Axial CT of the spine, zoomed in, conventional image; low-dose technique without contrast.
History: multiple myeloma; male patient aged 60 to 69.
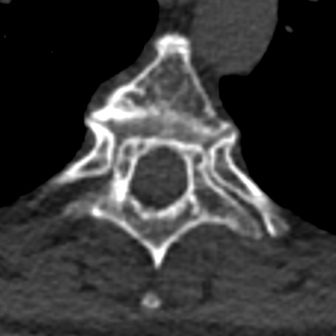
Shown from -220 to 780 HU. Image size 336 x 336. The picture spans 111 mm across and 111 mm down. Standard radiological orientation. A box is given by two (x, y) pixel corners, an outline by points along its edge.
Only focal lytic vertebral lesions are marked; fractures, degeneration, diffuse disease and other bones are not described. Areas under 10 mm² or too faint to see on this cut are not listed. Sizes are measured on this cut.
The slice lies in the thoracic spine.
Lesions:
Focal lytic lesion, 11 by 7 mm, at (161, 57)-(184, 90).